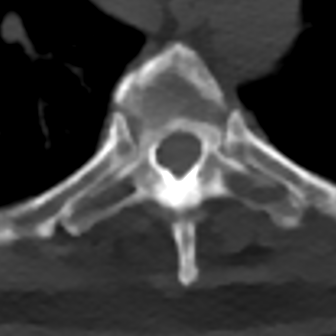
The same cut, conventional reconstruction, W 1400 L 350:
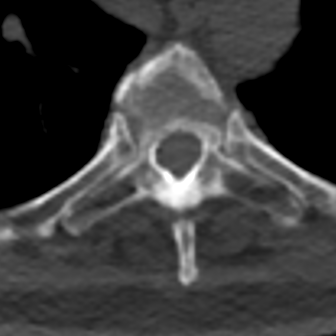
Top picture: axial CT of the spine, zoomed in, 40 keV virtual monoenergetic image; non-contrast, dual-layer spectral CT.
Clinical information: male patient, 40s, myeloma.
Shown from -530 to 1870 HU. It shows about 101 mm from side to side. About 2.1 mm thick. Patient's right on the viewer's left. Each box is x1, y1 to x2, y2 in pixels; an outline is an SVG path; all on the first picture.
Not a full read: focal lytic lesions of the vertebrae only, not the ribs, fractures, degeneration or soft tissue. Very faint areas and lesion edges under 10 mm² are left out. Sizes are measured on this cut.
Thoracic spine.
The vertebra's cross-section is at x1=64 y1=119 x2=301 y2=232.
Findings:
No lytic lesion is recorded on this cut.